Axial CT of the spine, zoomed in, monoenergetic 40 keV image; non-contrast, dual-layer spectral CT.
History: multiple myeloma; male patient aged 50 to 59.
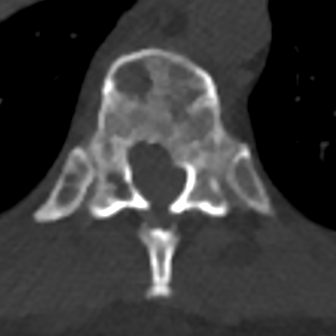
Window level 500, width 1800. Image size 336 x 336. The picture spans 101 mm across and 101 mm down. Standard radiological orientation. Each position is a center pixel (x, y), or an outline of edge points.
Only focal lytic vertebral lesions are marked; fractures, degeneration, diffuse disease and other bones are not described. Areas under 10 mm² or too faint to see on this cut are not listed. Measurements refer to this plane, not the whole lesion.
Thoracic spine.
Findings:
0.8 x 0.4 cm osteolytic lesion, at center (118, 185).
1.1 x 1.0 cm osteolytic lesion, at center (134, 79).
0.6 x 0.4 cm osteolytic lesion, at center (178, 109).